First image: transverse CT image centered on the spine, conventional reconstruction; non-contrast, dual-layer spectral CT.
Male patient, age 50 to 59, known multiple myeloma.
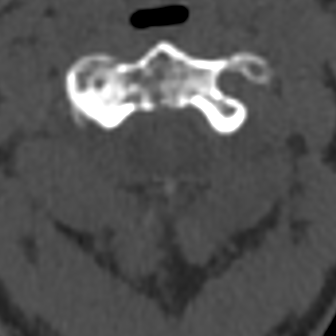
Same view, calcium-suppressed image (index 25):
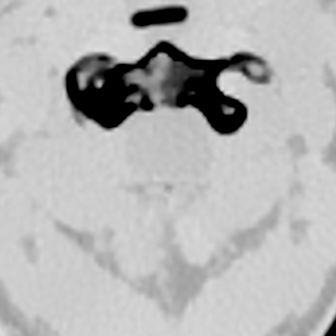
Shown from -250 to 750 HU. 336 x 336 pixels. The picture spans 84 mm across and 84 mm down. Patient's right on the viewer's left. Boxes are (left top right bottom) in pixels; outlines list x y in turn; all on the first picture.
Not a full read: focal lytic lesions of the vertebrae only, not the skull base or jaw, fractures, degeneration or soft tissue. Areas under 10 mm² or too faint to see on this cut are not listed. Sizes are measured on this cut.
This is C2.
Spine lesions on this image:
| Label | Size on this cut | Position |
|---|---|---|
| focal osteolytic lesion | 12 x 9 mm, about 120 HU inside | outline (158 53 167 54 167 66 163 78 156 82 160 95 157 101 152 92 134 82 130 74 138 72 150 76) |